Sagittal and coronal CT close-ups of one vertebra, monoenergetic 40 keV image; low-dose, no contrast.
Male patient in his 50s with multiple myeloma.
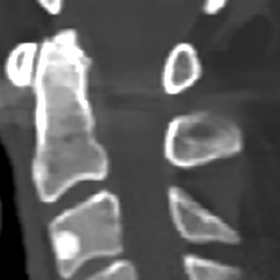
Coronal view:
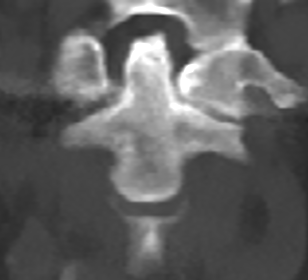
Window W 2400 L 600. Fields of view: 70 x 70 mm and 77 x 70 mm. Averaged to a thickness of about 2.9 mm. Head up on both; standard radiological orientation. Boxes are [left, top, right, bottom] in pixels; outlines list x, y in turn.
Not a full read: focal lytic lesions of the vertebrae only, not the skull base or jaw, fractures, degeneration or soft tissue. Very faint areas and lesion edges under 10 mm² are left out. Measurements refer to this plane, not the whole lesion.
Cervical spine.
Centered on C2. Neighbors in view: C1, C3 and C4.
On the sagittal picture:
No focal lytic lesion is marked on this image.
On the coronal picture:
No focal lytic lesion is marked on this image.